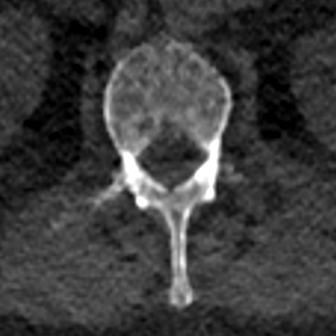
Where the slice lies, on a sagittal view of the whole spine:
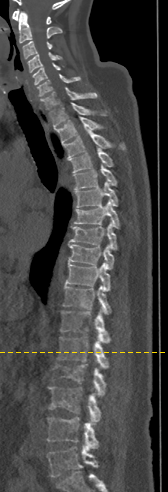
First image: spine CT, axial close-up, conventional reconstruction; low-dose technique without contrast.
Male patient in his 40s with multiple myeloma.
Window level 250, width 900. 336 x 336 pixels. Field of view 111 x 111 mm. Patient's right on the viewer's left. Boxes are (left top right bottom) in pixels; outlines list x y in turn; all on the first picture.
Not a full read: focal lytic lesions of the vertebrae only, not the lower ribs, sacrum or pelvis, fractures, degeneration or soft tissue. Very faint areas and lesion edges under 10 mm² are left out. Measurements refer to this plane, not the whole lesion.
Level: L1.
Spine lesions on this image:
| Label | Size on this cut | Position |
|---|---|---|
| osteolytic lesion | 11 by 8 mm, about 90 HU inside | seen as 2 separate areas, of which the first was measured, (115 91 145 116) and (136 117 153 131) |